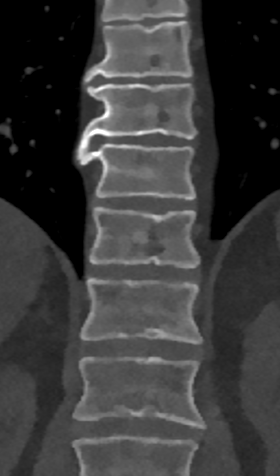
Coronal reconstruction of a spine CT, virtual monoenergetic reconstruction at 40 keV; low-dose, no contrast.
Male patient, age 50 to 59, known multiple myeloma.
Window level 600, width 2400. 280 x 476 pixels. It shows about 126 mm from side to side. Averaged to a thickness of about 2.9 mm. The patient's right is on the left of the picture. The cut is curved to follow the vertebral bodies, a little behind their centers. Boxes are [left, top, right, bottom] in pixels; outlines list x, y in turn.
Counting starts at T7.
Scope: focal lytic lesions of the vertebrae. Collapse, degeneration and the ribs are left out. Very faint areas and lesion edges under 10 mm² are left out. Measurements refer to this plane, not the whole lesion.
Vertebrae in view: T7 to L2.
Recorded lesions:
- Focal lytic lesion, partly visible, at [147, 0, 156, 6].
- Focal lytic lesion, 6 mm, at [151, 55, 158, 66].
- Focal lytic lesion, 6 mm, at [174, 28, 180, 41].
- Focal lytic lesion, 6 mm, at [157, 110, 169, 122].
- Focal lytic lesion, 9 mm, seen as 2 separate areas, of which the first was measured, [146, 243, 164, 255] and [148, 233, 157, 240].
- Focal lytic lesion, 8 mm, at [99, 291, 117, 298].